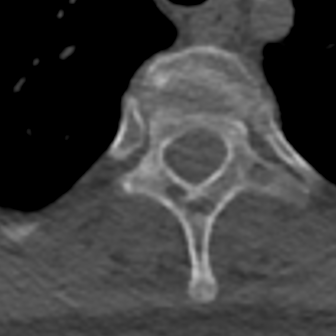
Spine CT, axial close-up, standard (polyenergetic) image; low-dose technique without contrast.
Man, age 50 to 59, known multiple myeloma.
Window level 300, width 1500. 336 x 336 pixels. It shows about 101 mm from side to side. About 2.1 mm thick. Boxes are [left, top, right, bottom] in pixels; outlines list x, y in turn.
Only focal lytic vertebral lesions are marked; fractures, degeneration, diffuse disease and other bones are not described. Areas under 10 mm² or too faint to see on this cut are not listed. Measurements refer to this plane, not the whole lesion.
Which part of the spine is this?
Region: thoracic spine.
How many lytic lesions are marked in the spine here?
One focal lytic lesion.
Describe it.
5 x 3 mm focal lytic lesion, at [166, 186, 181, 195].